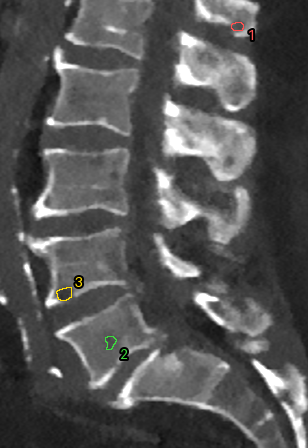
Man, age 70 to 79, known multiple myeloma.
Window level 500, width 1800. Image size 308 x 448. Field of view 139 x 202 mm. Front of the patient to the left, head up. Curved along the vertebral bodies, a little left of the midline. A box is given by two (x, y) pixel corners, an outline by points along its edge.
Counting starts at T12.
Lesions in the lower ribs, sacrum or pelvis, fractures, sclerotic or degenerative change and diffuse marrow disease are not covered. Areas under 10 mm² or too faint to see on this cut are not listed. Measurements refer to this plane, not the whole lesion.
Sagittal reconstruction of a spine CT, virtual monoenergetic reconstruction at 40 keV; unenhanced low-dose dual-energy scan.
The image shows T12 to L5.
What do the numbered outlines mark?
1. Lytic lesion, 5 x 3 mm, at (232, 23)-(242, 29).
2. 6 x 4 mm lytic lesion, at (106, 337)-(115, 348).
3. Lytic lesion, 7 x 5 mm, at (57, 288)-(70, 299).